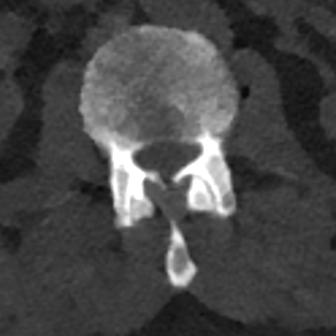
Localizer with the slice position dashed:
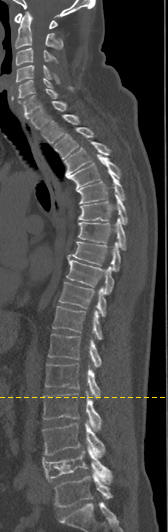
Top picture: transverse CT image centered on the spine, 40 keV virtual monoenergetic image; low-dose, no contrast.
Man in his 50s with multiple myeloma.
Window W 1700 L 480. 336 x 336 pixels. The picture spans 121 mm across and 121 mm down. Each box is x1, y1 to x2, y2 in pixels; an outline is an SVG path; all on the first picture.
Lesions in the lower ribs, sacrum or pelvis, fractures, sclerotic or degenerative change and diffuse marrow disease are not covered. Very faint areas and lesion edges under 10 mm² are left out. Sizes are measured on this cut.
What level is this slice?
Levels in the slice: L1 and L2.
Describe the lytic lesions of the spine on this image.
No lytic lesion is recorded on this cut.